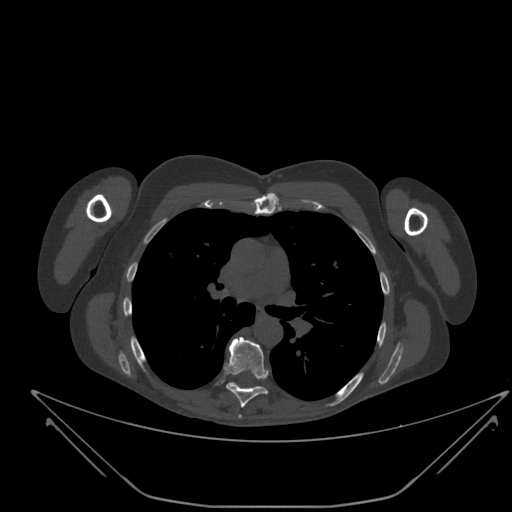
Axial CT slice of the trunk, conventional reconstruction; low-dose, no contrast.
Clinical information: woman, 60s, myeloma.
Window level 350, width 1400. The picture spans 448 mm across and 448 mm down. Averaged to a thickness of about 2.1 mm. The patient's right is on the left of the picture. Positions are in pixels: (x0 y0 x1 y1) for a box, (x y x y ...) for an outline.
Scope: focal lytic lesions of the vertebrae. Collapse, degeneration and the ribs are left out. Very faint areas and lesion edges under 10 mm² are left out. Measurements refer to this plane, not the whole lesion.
Region: thoracic spine.
The slice passes through T7.
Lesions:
No focal lytic lesion is marked on this image.